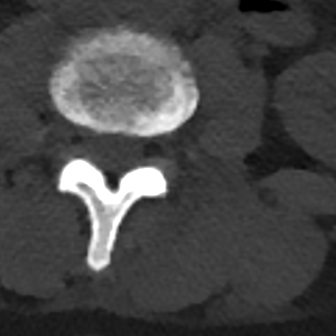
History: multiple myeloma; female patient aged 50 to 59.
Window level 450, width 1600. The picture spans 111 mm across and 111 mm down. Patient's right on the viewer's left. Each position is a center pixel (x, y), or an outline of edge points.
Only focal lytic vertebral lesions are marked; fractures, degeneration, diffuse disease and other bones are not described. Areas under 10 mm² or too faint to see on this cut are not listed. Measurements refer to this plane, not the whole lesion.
Axial CT slice, enlarged on the vertebra, 40 keV virtual monoenergetic image; unenhanced low-dose dual-energy scan.
The slice lies in the lumbar spine.
Findings:
No focal lytic lesion is marked on this image.